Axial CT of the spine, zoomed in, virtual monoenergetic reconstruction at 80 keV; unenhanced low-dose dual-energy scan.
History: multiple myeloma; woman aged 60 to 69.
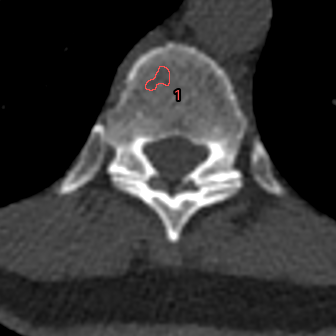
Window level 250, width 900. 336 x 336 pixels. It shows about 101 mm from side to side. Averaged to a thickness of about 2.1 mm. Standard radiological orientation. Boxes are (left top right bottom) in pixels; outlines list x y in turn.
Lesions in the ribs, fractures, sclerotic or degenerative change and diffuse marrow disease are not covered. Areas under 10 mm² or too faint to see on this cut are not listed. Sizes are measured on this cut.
Region: thoracic spine.
The slice cuts parts of T10 and T11.
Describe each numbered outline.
1. Lytic lesion, 8 x 5 mm, at (146 67 168 89).